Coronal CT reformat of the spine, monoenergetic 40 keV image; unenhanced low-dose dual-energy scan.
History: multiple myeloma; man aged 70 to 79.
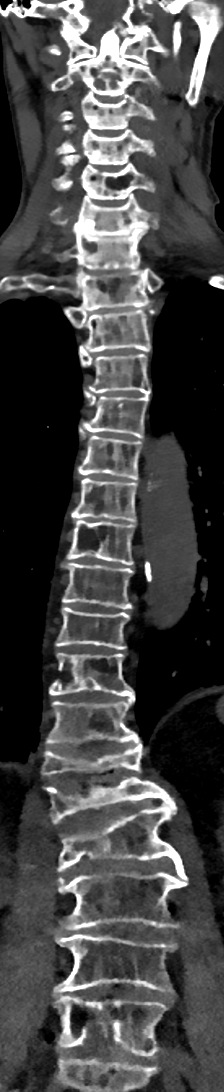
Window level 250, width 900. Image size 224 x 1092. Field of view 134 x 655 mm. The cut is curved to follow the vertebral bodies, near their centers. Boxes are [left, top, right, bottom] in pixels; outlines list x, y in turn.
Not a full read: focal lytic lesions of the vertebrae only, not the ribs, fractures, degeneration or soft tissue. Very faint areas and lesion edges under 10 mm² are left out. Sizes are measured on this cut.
The image shows C1 to L5.
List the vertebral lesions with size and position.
14 x 11 mm lytic lesion, in 2 parts (size of the first), [104, 66, 122, 88] and [91, 67, 105, 89].
6 x 2 mm lytic lesion, at [122, 102, 130, 109].
6 x 4 mm lytic lesion, at [92, 140, 98, 147].
11 x 4 mm lytic lesion, at [117, 138, 131, 151].
4 x 3 mm lytic lesion, at [91, 176, 96, 181].
18 x 9 mm lytic lesion, at [105, 173, 133, 189].
7 x 4 mm lytic lesion, at [122, 212, 130, 222].
12 x 7 mm lytic lesion, at [81, 237, 97, 252].
14 x 11 mm lytic lesion, at [98, 278, 121, 296].
5 x 3 mm lytic lesion, at [91, 320, 96, 327].
12 x 10 mm lytic lesion, at [104, 322, 120, 340].
5 x 3 mm lytic lesion, at [119, 316, 126, 320].
21 x 9 mm lytic lesion, at [132, 358, 147, 390].
14 x 9 mm lytic lesion, in 2 parts (size of the first), [102, 406, 119, 425] and [125, 403, 140, 413].
14 x 8 mm lytic lesion, in 2 parts (size of the first), [122, 444, 135, 466] and [107, 443, 112, 455].
4 x 3 mm lytic lesion, at [108, 460, 113, 466].
17 x 12 mm lytic lesion, in 2 parts (size of the first), [85, 486, 105, 512] and [119, 491, 126, 510].
26 x 17 mm lytic lesion, outline [82, 525, 87, 528, 97, 528, 99, 526, 113, 527, 114, 552, 111, 553, 109, 551, 109, 541, 107, 539, 103, 541, 96, 551, 91, 549, 80, 551, 78, 549, 78, 530].
14 x 5 mm lytic lesion, in 3 parts (size of the first), [74, 570, 82, 593], [116, 572, 122, 582] and [86, 589, 90, 597].
18 x 11 mm lytic lesion, outline [110, 619, 114, 620, 114, 625, 112, 627, 112, 631, 107, 641, 101, 639, 91, 639, 89, 637, 91, 630, 96, 630, 100, 624, 104, 625, 103, 628, 106, 629].
16 x 9 mm lytic lesion, at [59, 660, 73, 686].
29 x 17 mm lytic lesion, outline [102, 658, 104, 658, 109, 665, 112, 664, 113, 660, 116, 660, 116, 665, 118, 668, 116, 680, 122, 684, 123, 687, 121, 690, 116, 690, 100, 683, 98, 681, 98, 677, 101, 675, 101, 673, 99, 671, 90, 667, 83, 669, 85, 660].
17 x 12 mm lytic lesion, at [88, 712, 113, 733].
8 x 5 mm lytic lesion, at [55, 800, 65, 810].
8 x 5 mm lytic lesion, at [128, 785, 140, 792].
14 x 5 mm lytic lesion, at [73, 842, 95, 849].
18 x 14 mm lytic lesion, at [125, 822, 147, 851].
48 x 23 mm lytic lesion, outline [154, 879, 159, 880, 162, 893, 154, 893, 150, 885, 145, 889, 145, 893, 154, 895, 152, 898, 156, 900, 155, 905, 158, 907, 155, 910, 160, 912, 158, 916, 88, 917, 87, 912, 99, 911, 95, 906, 86, 905, 88, 902, 85, 898, 88, 893, 95, 894, 101, 886, 113, 881, 148, 882].
27 x 16 mm lytic lesion, outline [83, 941, 91, 942, 95, 945, 102, 944, 106, 948, 104, 955, 101, 953, 96, 954, 97, 959, 93, 964, 93, 973, 91, 980, 86, 980, 84, 975, 81, 974, 79, 976, 79, 980, 77, 981, 76, 975, 80, 968, 81, 960, 88, 951, 86, 945, 81, 944].
20 x 15 mm lytic lesion, in 2 parts (size of the first), [70, 1004, 94, 1037] and [111, 1006, 126, 1020].
11 x 8 mm lytic lesion, at [132, 1008, 145, 1025].
8 x 5 mm lytic lesion, at [143, 1039, 152, 1051].